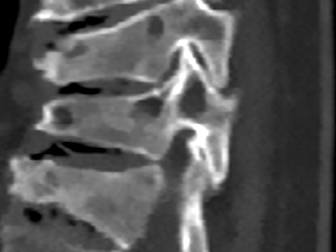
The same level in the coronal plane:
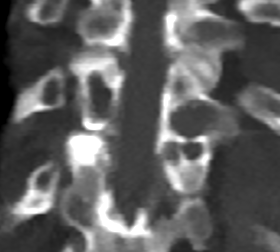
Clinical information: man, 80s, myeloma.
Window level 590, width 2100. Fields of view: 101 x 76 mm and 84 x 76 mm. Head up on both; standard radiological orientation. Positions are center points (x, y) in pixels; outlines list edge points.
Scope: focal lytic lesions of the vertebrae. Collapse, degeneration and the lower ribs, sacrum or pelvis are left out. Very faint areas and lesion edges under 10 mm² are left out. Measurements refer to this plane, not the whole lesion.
Two enlarged CT reformats of a vertebra, sagittal then coronal, monoenergetic 40 keV image; low-dose technique without contrast.
The pictures show the thoracic and lumbar spine.
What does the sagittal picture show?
Osteolytic lesion, partly shown, at center (83, 3). Osteolytic lesion, 7 by 3 mm, at center (76, 50). 7 by 5 mm osteolytic lesion, at center (154, 26). 8 by 6 mm osteolytic lesion, in 2 parts (size of the first), outline (150, 97) (162, 101) (157, 115) (137, 110) (136, 104) and center (63, 116). Osteolytic lesion, 10 by 6 mm, outline (194, 80) (201, 85) (200, 111) (188, 111) (183, 106) (183, 99).
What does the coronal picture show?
10 by 5 mm osteolytic lesion, outline (94, 80) (99, 80) (107, 89) (107, 106) (101, 112) (95, 109) (95, 97) (92, 93).
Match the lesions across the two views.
Sagittal center (192, 95) matches coronal center (99, 96); AP 6 mm, transverse 5 mm, craniocaudal 10 mm.